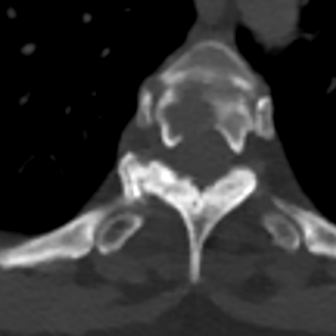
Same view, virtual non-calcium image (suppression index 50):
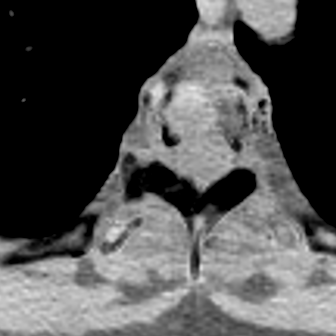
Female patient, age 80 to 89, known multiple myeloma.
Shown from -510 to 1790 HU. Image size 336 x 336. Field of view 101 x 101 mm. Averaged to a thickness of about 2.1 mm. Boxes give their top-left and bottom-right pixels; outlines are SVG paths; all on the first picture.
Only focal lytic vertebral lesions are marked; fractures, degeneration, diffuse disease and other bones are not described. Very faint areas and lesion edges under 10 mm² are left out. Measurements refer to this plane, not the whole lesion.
Top picture: axial CT of the spine, zoomed in, monoenergetic 40 keV image; non-contrast, dual-layer spectral CT.
The slice lies in the thoracic spine.
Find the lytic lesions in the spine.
| Label | Size on this cut | Position |
|---|---|---|
| osteolytic lesion | 17 x 12 mm | outline M193 83L203 84L202 100L208 104L211 118L188 132H173L165 110L170 105H178L181 102V91Z |